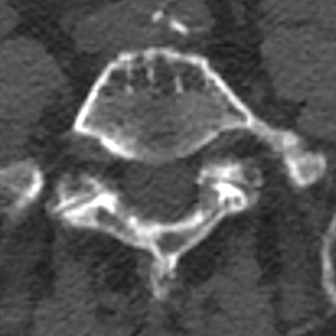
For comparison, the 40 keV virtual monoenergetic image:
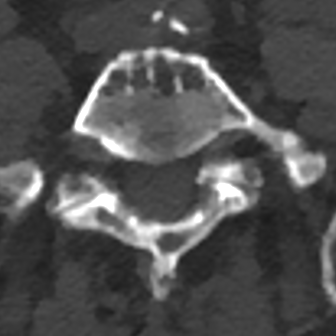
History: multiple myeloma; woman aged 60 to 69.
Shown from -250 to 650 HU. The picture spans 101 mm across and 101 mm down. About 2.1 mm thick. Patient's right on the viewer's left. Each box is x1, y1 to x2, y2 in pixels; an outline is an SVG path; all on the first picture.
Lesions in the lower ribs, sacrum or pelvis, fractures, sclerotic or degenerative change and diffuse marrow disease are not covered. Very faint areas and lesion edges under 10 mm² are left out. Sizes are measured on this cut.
First image: axial CT of the spine, zoomed in, monoenergetic 80 keV image; non-contrast, dual-layer spectral CT.
Region: lumbar spine.
Level: L5.
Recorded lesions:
| Label | Size on this cut | Position |
|---|---|---|
| osteolytic lesion | 12 x 7 mm | seen as 4 separate areas, of which the first was measured, outline M158 57L175 71L172 78L175 90L170 95L160 94L153 86V62Z, outline M183 64L193 67L203 79L204 84L200 90L183 87L179 73Z, outline M115 70H122L126 74V81L122 88H117L111 95H106L102 90L111 83V75Z and outline M141 67L146 69L149 84L145 88H135L130 79L134 71Z |
| osteolytic lesion | 7 x 4 mm | x1=144 y1=132 x2=167 y2=144 |
| osteolytic lesion | 5 x 4 mm | x1=161 y1=236 x2=178 y2=248 |